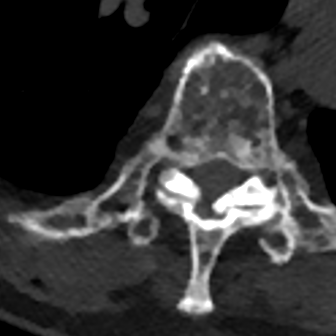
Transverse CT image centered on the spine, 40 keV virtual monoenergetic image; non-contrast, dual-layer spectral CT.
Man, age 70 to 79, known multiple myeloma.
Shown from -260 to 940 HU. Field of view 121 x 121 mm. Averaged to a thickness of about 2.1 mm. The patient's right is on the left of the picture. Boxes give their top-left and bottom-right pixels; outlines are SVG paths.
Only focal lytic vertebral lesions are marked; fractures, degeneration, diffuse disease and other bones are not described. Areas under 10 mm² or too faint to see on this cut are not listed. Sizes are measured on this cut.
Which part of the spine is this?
The slice lies in the thoracic spine.
Levels in the slice: T9 and T10.
The vertebra's cross-section is at x1=158 y1=43 x2=279 y2=311.
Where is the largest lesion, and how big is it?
2.0 x 1.2 cm lytic lesion, in 4 parts (size of the first), outline M229 98H232L242 108L254 106L257 109V120L260 125L253 133L257 139L256 145L253 144L250 137L243 135L244 128L238 119L230 118L224 125L219 122L218 120L223 114V107L220 102Z, x1=209 y1=62 x2=244 y2=94, x1=185 y1=73 x2=203 y2=115 and x1=250 y1=81 x2=265 y2=97.
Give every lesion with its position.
- 0.7 x 0.5 cm lytic lesion, in 2 parts (size of the first), x1=166 y1=134 x2=181 y2=150 and x1=191 y1=119 x2=205 y2=135.
- 2.0 x 1.2 cm lytic lesion, in 4 parts (size of the first), outline M229 98H232L242 108L254 106L257 109V120L260 125L253 133L257 139L256 145L253 144L250 137L243 135L244 128L238 119L230 118L224 125L219 122L218 120L223 114V107L220 102Z, x1=209 y1=62 x2=244 y2=94, x1=185 y1=73 x2=203 y2=115 and x1=250 y1=81 x2=265 y2=97.